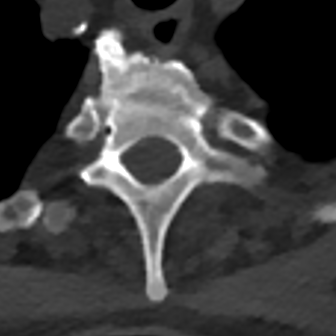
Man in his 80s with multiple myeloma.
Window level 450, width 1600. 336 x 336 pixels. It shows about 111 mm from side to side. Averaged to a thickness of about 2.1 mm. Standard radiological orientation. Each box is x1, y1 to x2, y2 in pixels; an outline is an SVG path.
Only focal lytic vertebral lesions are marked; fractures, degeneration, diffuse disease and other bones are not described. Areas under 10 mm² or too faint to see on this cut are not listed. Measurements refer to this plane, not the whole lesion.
Axial CT of the spine, zoomed in, virtual monoenergetic reconstruction at 40 keV; low-dose technique without contrast.
Thoracic spine.
Spine lesions on this image:
No lytic lesion was outlined on this cut.